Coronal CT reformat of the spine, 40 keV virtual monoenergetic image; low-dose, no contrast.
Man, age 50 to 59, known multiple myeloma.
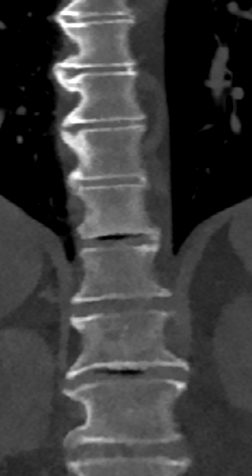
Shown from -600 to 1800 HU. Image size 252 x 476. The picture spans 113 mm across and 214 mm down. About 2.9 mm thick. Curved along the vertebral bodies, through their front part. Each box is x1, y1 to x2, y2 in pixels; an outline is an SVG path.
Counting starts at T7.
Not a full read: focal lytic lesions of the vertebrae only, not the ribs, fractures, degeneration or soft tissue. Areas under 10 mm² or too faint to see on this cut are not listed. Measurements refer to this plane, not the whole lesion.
The image shows T7 to L3.
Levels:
T7: x1=59 y1=0 x2=130 y2=17; T8: x1=55 y1=19 x2=134 y2=67; T9: x1=55 y1=70 x2=143 y2=126; T10: x1=61 y1=126 x2=145 y2=182; T11: x1=77 y1=185 x2=158 y2=238; T12: x1=72 y1=243 x2=169 y2=302; L1: x1=67 y1=311 x2=187 y2=377; L2: x1=64 y1=380 x2=185 y2=444; L3: x1=68 y1=458 x2=188 y2=475
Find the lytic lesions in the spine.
No lytic lesion was outlined on this cut.